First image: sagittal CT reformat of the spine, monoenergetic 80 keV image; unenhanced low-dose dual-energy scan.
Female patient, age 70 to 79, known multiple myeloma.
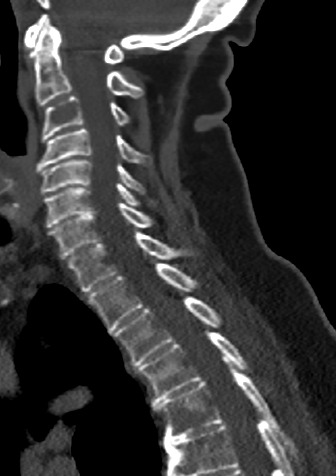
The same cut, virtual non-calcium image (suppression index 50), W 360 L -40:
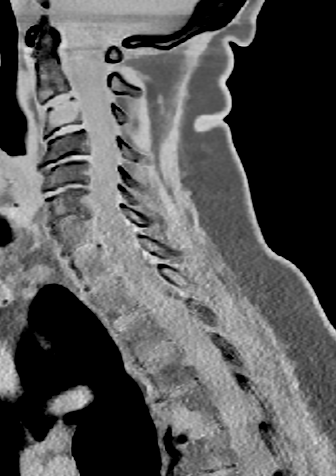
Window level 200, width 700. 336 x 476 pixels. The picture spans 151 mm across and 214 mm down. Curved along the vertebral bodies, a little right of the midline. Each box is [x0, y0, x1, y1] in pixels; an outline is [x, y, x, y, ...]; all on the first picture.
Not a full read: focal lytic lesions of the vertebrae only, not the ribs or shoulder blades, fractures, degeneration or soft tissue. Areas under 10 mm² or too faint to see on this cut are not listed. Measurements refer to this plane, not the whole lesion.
The image shows C1 to T6.
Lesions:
| Label | Size on this cut | Position |
|---|---|---|
| focal osteolytic lesion | 14 by 8 mm | [51, 102, 75, 125] |
| focal osteolytic lesion | 18 by 12 mm | [168, 404, 205, 432] |